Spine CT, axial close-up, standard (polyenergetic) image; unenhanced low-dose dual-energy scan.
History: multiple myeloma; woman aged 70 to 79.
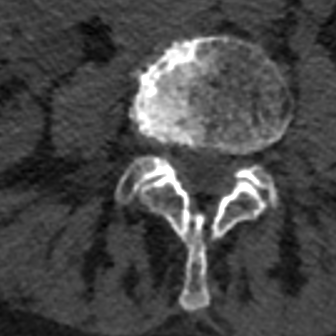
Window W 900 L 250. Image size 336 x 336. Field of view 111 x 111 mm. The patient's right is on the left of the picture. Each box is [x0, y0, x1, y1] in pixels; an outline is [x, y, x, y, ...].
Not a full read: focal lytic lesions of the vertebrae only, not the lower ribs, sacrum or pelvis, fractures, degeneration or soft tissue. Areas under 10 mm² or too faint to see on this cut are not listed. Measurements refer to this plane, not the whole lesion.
Lumbar spine.
The vertebra's cross-section is at [134, 35, 291, 309].
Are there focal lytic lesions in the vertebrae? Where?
| Label | Size on this cut | Position |
|---|---|---|
| lytic lesion | 1.1 x 0.4 cm | [279, 87, 291, 119] |